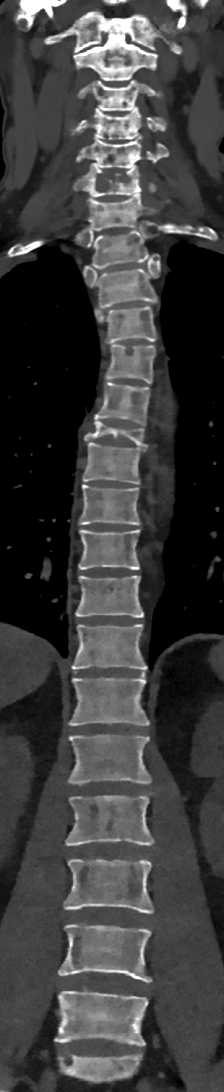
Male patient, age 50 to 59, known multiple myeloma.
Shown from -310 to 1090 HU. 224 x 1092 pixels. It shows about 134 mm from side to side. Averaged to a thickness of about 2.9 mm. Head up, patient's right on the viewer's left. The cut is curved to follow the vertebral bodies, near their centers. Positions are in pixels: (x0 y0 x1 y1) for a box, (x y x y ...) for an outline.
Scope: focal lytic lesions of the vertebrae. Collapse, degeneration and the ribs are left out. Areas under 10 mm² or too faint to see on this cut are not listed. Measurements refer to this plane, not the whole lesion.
Spine CT, coronal reformat, virtual monoenergetic reconstruction at 40 keV; non-contrast, dual-layer spectral CT.
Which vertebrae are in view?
Vertebrae in view: C1 to L5.
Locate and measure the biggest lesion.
Focal lytic lesion, 2.2 x 1.2 cm, at (96 173 130 192).
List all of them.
Focal lytic lesion, 1.7 x 0.9 cm, at (104 51 131 66).
Focal lytic lesion, 0.6 x 0.5 cm, at (97 87 105 95).
Focal lytic lesion, 0.7 x 0.5 cm, at (104 155 114 162).
Focal lytic lesion, 2.2 x 1.2 cm, at (96 173 130 192).
Focal lytic lesion, 1.5 x 0.5 cm, at (138 274 152 296).
Focal lytic lesion, 0.5 x 0.3 cm, at (117 314 124 319).
Focal lytic lesion, 1.6 x 0.6 cm, at (140 311 150 335).
Focal lytic lesion, 0.6 x 0.5 cm, at (125 347 134 355).
Focal lytic lesion, 0.6 x 0.5 cm, at (108 400 116 408).
Focal lytic lesion, 1.0 x 0.6 cm, at (130 392 140 408).
Focal lytic lesion, 0.9 x 0.5 cm, at (124 534 131 547).
Focal lytic lesion, 0.9 x 0.6 cm, at (89 804 98 817).
Focal lytic lesion, 1.1 x 0.6 cm, at (78 867 88 883).
Focal lytic lesion, 1.2 x 0.9 cm, at (127 882 141 899).
Focal lytic lesion, 1.9 x 0.6 cm, at (71 935 80 966).
Focal lytic lesion, 0.6 x 0.2 cm, at (145 966 148 975).